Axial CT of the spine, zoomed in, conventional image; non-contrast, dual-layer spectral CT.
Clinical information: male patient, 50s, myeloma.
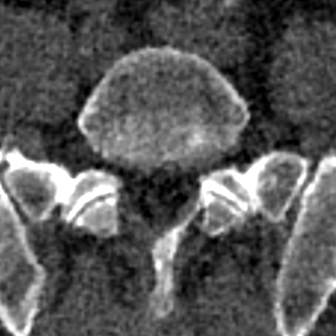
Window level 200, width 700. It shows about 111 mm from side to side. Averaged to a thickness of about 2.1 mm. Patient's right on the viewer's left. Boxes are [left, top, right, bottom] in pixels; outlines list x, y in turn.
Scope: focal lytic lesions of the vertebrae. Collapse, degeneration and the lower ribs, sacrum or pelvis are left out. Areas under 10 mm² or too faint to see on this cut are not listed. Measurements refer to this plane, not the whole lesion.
Region: lumbar spine.
The vertebra's cross-section is at [76, 45, 249, 236].
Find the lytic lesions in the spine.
No lytic lesion is recorded on this cut.